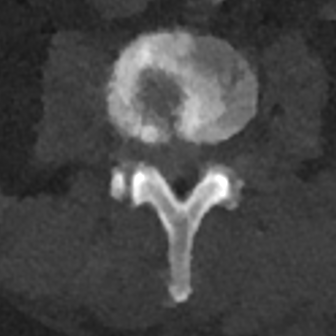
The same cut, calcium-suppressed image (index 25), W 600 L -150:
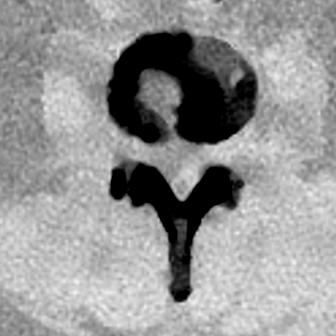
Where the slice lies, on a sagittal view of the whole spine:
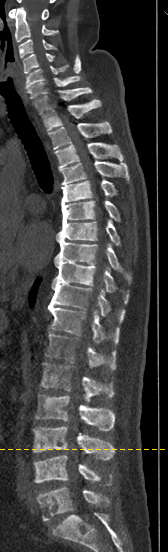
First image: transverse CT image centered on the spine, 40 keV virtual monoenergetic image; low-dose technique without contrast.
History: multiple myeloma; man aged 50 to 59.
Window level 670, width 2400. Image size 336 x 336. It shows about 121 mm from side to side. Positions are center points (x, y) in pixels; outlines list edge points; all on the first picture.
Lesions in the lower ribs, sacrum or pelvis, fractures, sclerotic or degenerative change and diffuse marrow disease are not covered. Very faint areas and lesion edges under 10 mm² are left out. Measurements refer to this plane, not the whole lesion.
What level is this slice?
Levels in the slice: L3 and L4.
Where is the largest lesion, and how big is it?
- 0.9 x 0.4 cm osteolytic lesion, at center (237, 72).